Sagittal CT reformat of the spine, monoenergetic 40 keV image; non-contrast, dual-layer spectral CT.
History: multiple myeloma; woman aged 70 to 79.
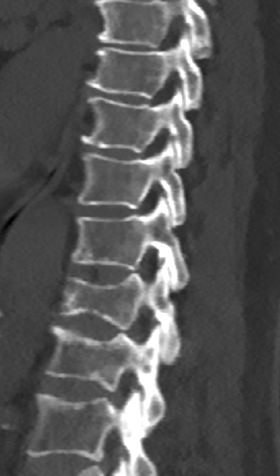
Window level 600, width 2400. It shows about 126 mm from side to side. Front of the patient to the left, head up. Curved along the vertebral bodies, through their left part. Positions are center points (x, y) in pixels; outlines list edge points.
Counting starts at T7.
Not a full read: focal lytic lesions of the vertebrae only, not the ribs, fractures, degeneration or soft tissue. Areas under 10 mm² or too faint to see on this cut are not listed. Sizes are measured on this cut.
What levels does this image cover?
The image shows T7 to L3.
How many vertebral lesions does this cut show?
Two focal osteolytic lesions.
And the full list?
Focal osteolytic lesion, 14 by 7 mm, at center (68, 358).
Focal osteolytic lesion, 5 by 4 mm, at center (43, 444).